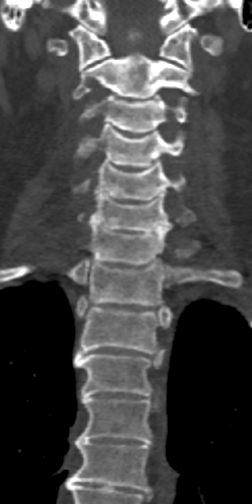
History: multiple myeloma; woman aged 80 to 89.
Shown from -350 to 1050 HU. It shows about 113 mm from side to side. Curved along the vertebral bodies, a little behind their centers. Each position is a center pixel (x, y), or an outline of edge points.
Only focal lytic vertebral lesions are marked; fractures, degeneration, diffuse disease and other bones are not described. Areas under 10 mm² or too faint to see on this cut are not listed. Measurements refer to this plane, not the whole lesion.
Coronal CT reformat of the spine, standard (polyenergetic) image; unenhanced low-dose dual-energy scan.
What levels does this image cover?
Levels shown: C1 to T6.
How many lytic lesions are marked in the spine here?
No lytic lesion is recorded on this cut.